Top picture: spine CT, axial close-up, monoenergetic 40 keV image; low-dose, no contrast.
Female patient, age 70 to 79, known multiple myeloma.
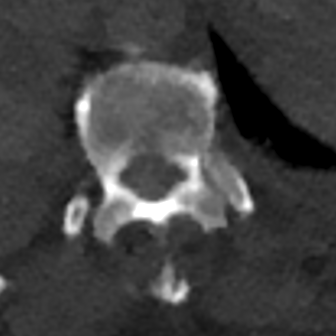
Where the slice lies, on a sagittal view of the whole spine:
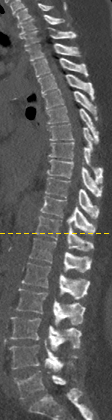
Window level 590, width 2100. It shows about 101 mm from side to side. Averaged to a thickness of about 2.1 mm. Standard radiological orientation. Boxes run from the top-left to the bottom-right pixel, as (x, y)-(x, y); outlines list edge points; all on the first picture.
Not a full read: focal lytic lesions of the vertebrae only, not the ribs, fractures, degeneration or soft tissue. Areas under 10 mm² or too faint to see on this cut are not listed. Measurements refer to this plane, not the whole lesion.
The slice cuts parts of T10 and T11.
Vertebra: (77, 65)-(226, 242).
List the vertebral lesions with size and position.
No lytic lesion was outlined on this cut.